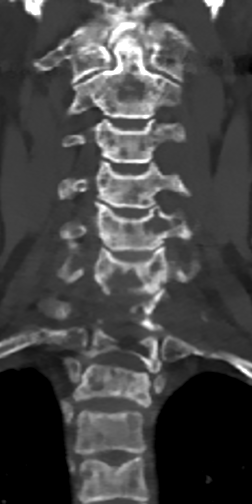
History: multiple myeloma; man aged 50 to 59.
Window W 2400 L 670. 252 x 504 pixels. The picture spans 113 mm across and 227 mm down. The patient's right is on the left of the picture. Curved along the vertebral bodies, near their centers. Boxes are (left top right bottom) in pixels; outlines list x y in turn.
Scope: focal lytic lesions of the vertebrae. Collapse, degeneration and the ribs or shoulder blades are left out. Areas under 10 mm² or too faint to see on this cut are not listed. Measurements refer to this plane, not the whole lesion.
Coronal reconstruction of a spine CT, 40 keV virtual monoenergetic image; low-dose technique without contrast.
The image shows C1 to T4.
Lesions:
[{"label": "focal osteolytic lesion", "size": "14 by 12 mm", "location": "(116 75 144 100)"},
{"label": "focal osteolytic lesion", "size": "6 by 2 mm", "location": "(162 93 174 99)"},
{"label": "focal osteolytic lesion", "size": "11 by 9 mm", "location": "(143 210 163 232)"},
{"label": "focal osteolytic lesion", "size": "29 by 19 mm", "location": "in 3 parts (size of the first), outline (115 270 122 273 131 272 141 281 139 285 129 288 128 294 150 297 129 308 129 312 138 326 134 331 124 331 112 322 111 316 115 315 114 303 108 299 112 293 105 280), (115 334 148 355) and (114 352 141 370)"},
{"label": "focal osteolytic lesion", "size": "5 by 3 mm", "location": "(151 262 159 272)"},
{"label": "focal osteolytic lesion", "size": "8 by 6 mm", "location": "(88 376 102 390)"},
{"label": "focal osteolytic lesion", "size": "5 by 3 mm", "location": "(82 471 91 478)"},
{"label": "focal osteolytic lesion", "size": "9 by 4 mm", "location": "(127 470 137 488)"}]